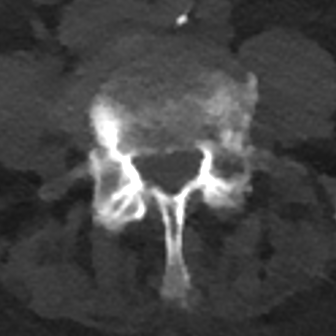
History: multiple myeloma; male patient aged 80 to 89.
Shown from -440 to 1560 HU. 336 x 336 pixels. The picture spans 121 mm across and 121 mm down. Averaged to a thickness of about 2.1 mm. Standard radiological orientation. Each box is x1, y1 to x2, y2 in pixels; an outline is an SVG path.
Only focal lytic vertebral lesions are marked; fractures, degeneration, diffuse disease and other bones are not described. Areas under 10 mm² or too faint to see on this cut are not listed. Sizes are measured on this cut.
Axial CT of the spine, zoomed in, monoenergetic 40 keV image; low-dose technique without contrast.
Region: lumbar spine.
Levels in the slice: L4 and L5.
Vertebra: x1=45 y1=80 x2=300 y2=295.
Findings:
No focal lytic lesion is marked on this image.